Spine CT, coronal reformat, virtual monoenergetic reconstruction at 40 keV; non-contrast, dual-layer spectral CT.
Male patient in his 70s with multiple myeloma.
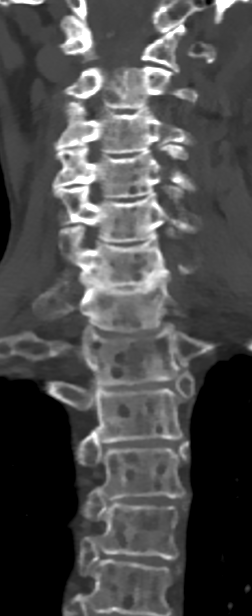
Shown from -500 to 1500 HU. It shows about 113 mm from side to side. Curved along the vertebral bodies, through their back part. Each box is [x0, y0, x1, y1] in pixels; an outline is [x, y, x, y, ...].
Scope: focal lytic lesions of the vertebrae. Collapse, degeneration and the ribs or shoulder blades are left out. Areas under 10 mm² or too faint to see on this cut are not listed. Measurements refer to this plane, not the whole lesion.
The image shows C1 to T5.
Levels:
C1: [61, 16, 216, 70]; C2: [65, 67, 196, 108]; C3: [54, 101, 191, 153]; C4: [52, 145, 192, 198]; C5: [54, 186, 200, 242]; C6: [58, 227, 190, 287]; C7: [32, 273, 179, 332]; T1: [84, 326, 179, 385]; T2: [94, 388, 181, 442]; T3: [104, 448, 183, 498]; T4: [98, 503, 177, 558]; T5: [87, 560, 170, 615]
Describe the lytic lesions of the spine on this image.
Focal lytic lesion, 0.6 x 0.4 cm, at [193, 44, 204, 53]. Focal lytic lesion, 0.6 x 0.5 cm, seen as 2 separate areas, of which the first was measured, [115, 352, 125, 365] and [110, 367, 122, 377]. Focal lytic lesion, 1.4 x 0.6 cm, at [154, 337, 169, 368]. Focal lytic lesion, 0.7 x 0.5 cm, at [117, 405, 129, 417]. Focal lytic lesion, 0.8 x 0.4 cm, at [146, 399, 155, 415]. Focal lytic lesion, 0.6 x 0.4 cm, at [109, 460, 117, 473]. Focal lytic lesion, 0.8 x 0.4 cm, at [123, 454, 139, 463]. Focal lytic lesion, 0.5 x 0.4 cm, at [126, 471, 135, 481]. 0.6 x 0.4 cm focal lytic lesion, at [156, 463, 166, 473]. Focal lytic lesion, 0.9 x 0.4 cm, at [115, 528, 126, 546]. Focal lytic lesion, 0.8 x 0.6 cm, at [143, 518, 157, 530]. Focal lytic lesion, 0.6 x 0.5 cm, at [123, 595, 133, 608].
Summary: twelve focal lytic lesions. Largest: 1.4 x 0.6 cm.